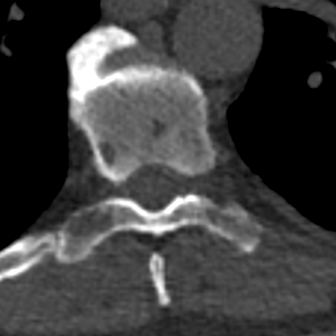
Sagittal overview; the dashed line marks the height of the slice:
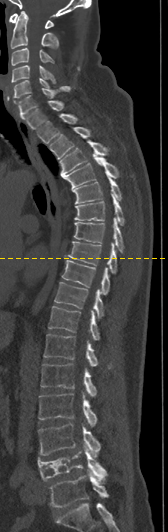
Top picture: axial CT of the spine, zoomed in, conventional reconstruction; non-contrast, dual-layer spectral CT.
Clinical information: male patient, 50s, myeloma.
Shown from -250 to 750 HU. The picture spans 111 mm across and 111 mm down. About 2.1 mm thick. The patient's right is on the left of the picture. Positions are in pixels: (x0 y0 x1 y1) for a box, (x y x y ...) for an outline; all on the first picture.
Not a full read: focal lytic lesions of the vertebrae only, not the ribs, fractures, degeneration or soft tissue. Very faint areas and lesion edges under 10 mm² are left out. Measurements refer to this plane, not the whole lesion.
The slice cuts parts of T7, T8 and T9.
Lesions:
- 7 x 4 mm focal lytic lesion, at (100 142 113 162).
- 6 x 4 mm focal lytic lesion, at (153 119 164 135).